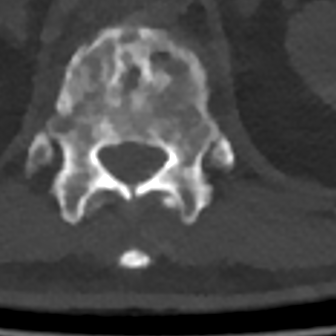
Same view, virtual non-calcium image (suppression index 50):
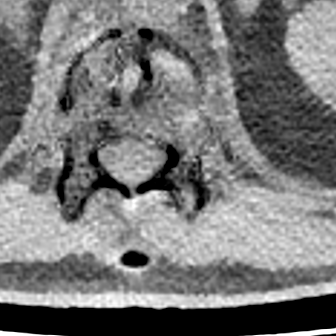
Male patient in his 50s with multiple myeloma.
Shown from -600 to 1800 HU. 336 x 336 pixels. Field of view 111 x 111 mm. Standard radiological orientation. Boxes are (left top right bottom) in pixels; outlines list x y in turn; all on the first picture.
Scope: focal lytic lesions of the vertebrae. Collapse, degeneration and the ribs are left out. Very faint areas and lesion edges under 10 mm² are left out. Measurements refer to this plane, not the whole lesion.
Top picture: transverse CT image centered on the spine, monoenergetic 40 keV image; low-dose, no contrast.
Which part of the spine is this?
The slice lies in the thoracic spine.
The vertebra's cross-section is at (46 26 218 223).
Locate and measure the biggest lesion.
28 x 16 mm osteolytic lesion, outline (154 52 168 52 173 60 183 61 186 65 186 82 179 88 192 94 187 100 199 115 190 118 189 121 191 123 196 121 196 124 187 129 181 119 174 115 156 117 153 114 153 105 147 96 159 95 173 81 173 77 161 65 150 59).
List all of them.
- 14 x 12 mm osteolytic lesion, in 3 parts (size of the first), outline (78 102 84 104 85 107 78 114 71 115 76 124 91 125 93 143 79 140 75 129 66 132 55 131 58 119 71 115), (82 52 100 83) and (84 92 99 100).
- 6 x 3 mm osteolytic lesion, at (121 32 137 42).
- 28 x 16 mm osteolytic lesion, outline (154 52 168 52 173 60 183 61 186 65 186 82 179 88 192 94 187 100 199 115 190 118 189 121 191 123 196 121 196 124 187 129 181 119 174 115 156 117 153 114 153 105 147 96 159 95 173 81 173 77 161 65 150 59).